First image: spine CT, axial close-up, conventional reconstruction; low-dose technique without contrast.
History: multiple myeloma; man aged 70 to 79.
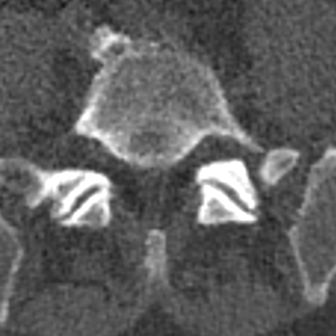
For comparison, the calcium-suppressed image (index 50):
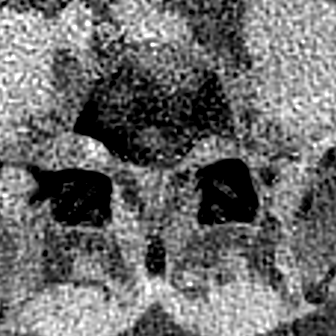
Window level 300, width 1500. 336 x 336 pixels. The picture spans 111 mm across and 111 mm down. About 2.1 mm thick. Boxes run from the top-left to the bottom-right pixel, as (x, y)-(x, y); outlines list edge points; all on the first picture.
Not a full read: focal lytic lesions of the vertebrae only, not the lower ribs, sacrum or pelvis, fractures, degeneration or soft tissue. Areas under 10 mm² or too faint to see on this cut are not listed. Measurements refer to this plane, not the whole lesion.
Region: lumbar spine.
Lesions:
No focal lytic lesion is marked on this image.